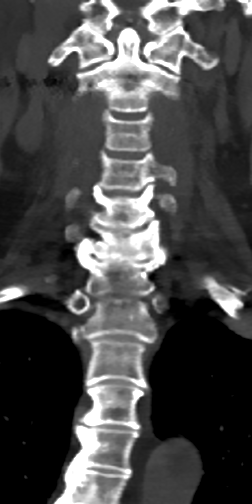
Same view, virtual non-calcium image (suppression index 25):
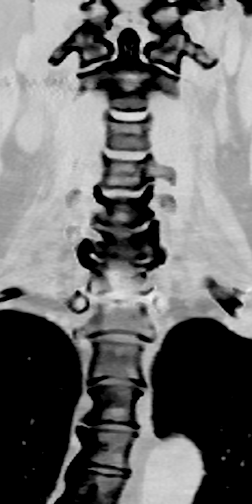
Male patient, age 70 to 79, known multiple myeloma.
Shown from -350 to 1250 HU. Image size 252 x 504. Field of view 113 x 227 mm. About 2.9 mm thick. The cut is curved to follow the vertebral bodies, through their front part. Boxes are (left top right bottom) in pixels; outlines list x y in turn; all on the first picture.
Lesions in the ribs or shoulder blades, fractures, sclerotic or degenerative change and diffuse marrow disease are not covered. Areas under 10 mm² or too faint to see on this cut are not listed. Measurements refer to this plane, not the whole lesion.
First image: spine CT, coronal reformat, virtual monoenergetic reconstruction at 40 keV; low-dose technique without contrast.
The image shows C1 to T5.
Recorded lesions:
Lytic lesion, 12 x 8 mm, at (119 74 144 90). Lytic lesion, 6 x 4 mm, at (114 212 126 220).
Summary: two lytic lesions. The largest measures 12 x 8 mm.